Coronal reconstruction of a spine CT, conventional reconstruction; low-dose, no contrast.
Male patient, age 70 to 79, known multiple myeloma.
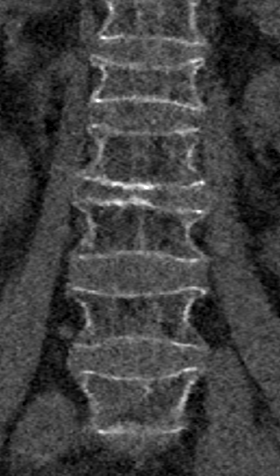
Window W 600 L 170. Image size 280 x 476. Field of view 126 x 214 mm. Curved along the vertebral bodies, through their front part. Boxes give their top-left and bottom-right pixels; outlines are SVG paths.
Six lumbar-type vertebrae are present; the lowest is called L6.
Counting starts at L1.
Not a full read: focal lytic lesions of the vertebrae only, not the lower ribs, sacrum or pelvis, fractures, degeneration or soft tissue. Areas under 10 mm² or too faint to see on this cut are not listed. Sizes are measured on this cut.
The image shows L1 to L6.
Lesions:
| Finding | Size | Location |
|---|---|---|
| lytic lesion | 14 mm | outline M128 5L136 10L135 17L137 20L133 23L135 33L119 32L116 29L119 27L117 22L112 26L109 25L112 22L118 21L123 23L125 21L122 18L123 8Z |
| lytic lesion | 6 mm | x1=154 y1=139 x2=162 y2=150 |
| lytic lesion | 44 mm | outline M93 206L117 208L113 214L115 219L132 206L171 215L185 232L174 236L167 234L171 244L164 246H160L162 240L154 236V243L149 245L151 239L147 234L151 232L144 225L142 217L137 224L131 249H127L121 241L111 244L106 238L104 249L99 251L95 244L98 223L90 211Z |
| lytic lesion | 26 mm | outline M97 297L100 298L98 303L108 314L112 322L118 317L119 299H134V306L142 299L146 306L137 311L136 317H130L124 323L126 327L122 333L104 332L95 321L92 304L88 299H91L93 302Z |
| lytic lesion | 26 mm | in 2 parts (size of the first), outline M156 391L165 395L163 405L169 407L166 415H162L156 420H150L143 424H140L138 421H130L128 424H122L119 421L114 420L115 417L121 414L138 412L140 410L157 409L158 405L151 404L149 400V397L152 400L157 398L153 397V394Z and x1=173 y1=377 x2=182 y2=385 |